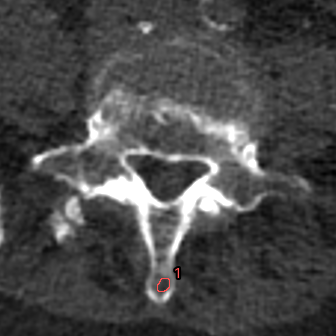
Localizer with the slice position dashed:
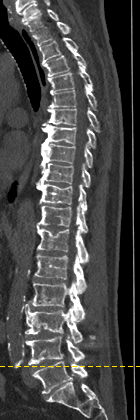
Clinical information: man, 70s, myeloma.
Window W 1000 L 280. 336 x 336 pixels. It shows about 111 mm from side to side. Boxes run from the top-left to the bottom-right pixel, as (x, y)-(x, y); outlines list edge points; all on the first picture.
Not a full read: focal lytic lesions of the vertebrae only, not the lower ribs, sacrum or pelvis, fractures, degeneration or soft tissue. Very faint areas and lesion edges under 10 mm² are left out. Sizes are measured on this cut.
First image: transverse CT image centered on the spine, conventional image; low-dose, no contrast.
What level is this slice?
The slice cuts parts of L4 and L5.
L5 lies at (30, 87)-(310, 302).
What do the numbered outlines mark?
1. 0.5 x 0.3 cm focal osteolytic lesion, at (158, 279)-(168, 290).